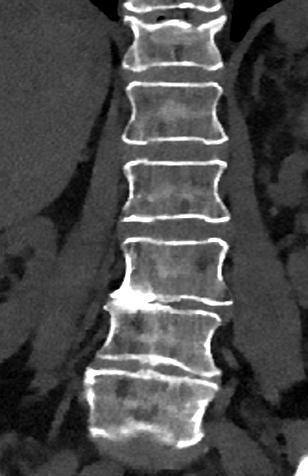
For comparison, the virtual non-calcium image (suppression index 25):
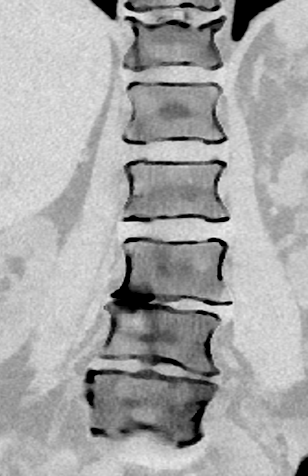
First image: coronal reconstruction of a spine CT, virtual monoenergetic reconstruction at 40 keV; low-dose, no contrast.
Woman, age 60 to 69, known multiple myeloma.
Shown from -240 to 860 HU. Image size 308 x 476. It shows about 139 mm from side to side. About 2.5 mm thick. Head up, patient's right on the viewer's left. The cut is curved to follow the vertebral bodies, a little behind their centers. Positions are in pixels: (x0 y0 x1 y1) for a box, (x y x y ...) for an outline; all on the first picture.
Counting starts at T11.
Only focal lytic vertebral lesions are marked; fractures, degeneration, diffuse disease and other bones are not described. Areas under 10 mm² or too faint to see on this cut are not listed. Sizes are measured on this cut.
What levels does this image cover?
Levels shown: T11 to L5.
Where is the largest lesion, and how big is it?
Osteolytic lesion, 10 by 6 mm, at (115 377 131 396).
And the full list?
Osteolytic lesion, 5 by 4 mm, at (133 243 141 252).
Osteolytic lesion, 6 by 4 mm, at (132 317 141 330).
Osteolytic lesion, 10 by 6 mm, at (115 377 131 396).